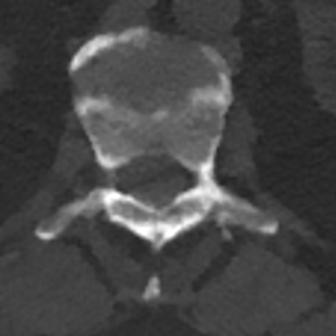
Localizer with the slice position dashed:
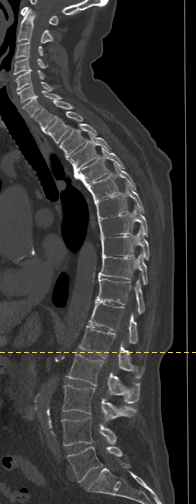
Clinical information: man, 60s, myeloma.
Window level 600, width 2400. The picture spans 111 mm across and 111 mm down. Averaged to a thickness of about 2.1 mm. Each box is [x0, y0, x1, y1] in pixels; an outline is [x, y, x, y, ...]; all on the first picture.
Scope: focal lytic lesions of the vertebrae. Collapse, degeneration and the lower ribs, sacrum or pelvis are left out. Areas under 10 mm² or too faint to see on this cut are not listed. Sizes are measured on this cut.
Top picture: axial CT of the spine, zoomed in, monoenergetic 40 keV image; unenhanced low-dose dual-energy scan.
Levels in the slice: L1 and L2.
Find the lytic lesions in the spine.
Focal lytic lesion, 8 mm, at [146, 134, 162, 151].
Summary: one focal lytic lesion.